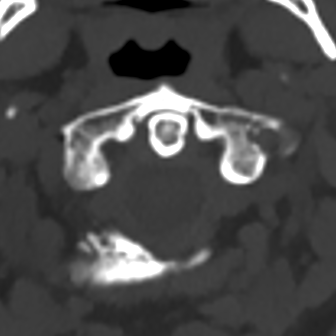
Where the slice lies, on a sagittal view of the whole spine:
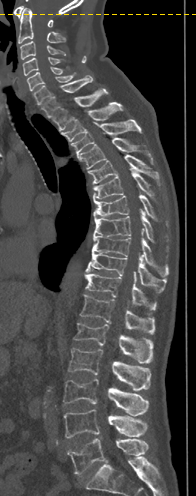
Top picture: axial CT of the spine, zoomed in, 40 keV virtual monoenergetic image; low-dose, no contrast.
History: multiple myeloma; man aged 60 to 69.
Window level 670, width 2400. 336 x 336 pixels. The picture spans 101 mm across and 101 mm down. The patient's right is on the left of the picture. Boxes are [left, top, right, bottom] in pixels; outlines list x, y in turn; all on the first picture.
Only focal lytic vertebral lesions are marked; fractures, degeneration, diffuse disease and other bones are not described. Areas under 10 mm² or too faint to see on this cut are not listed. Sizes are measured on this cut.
The slice cuts parts of C1 and C2.
The vertebra's cross-section is at [64, 86, 278, 189].
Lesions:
No lytic lesion was outlined on this cut.